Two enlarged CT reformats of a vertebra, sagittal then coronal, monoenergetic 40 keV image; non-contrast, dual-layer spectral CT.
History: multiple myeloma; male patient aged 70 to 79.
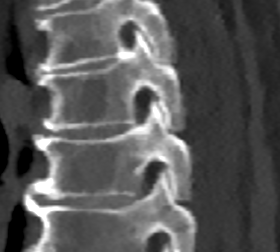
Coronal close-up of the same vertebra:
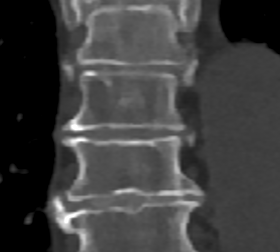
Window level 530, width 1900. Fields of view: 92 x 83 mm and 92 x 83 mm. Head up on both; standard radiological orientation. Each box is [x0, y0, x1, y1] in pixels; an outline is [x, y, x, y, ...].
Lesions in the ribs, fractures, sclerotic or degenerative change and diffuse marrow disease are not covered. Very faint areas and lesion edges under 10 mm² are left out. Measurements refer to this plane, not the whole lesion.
The pictures show the thoracic spine.
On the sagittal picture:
| Finding | Size | Location |
|---|---|---|
| focal lytic lesion | 14 x 8 mm | [82, 78, 105, 119] |
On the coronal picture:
| Label | Size on this cut | Position |
|---|---|---|
| focal lytic lesion | 14 x 6 mm | [89, 79, 108, 121] |
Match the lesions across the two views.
Sagittal [82, 78, 105, 119] matches coronal [89, 79, 108, 121]; AP 8 mm, transverse 6 mm, craniocaudal 14 mm.